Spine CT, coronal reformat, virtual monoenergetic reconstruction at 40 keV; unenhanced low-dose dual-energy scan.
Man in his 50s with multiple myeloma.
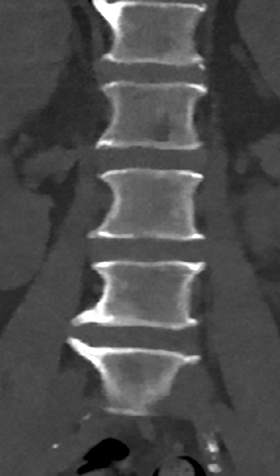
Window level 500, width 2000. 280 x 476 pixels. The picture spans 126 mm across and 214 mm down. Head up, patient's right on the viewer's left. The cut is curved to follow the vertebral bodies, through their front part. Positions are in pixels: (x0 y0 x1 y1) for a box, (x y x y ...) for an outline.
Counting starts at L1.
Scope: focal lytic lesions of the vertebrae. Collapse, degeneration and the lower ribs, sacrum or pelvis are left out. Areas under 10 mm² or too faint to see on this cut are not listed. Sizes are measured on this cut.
The image shows L1 to L5.
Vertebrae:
L1: (92 0 204 66); L2: (96 82 206 148); L3: (90 168 202 240); L4: (72 261 204 328); L5: (68 338 198 415)
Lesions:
Focal lytic lesion, 14 x 8 mm, outline (165 113 167 113 169 123 173 127 167 134 167 140 155 140 153 130 156 129 156 125 160 123 161 119 163 121 166 120). Focal lytic lesion, 15 x 9 mm, outline (122 356 127 356 132 361 140 362 142 370 138 372 138 377 142 380 141 382 135 380 133 382 131 380 130 372 121 372 119 363).
In all, two focal lytic lesions on this image.